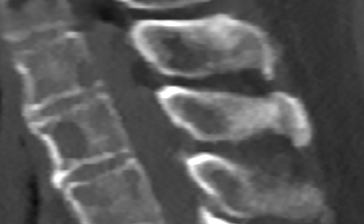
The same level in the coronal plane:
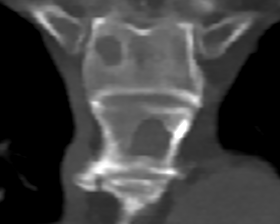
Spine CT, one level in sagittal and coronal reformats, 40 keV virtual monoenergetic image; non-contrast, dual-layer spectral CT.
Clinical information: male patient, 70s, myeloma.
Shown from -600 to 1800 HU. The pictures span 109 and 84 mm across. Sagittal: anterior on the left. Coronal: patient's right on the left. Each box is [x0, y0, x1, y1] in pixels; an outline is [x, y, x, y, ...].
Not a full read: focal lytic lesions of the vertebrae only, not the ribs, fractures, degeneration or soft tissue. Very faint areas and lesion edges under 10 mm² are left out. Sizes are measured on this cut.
Thoracic spine.
Centered on T3. Also in view: T1, T2 and T4.
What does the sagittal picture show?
Lytic lesion, partly visible, at [8, 0, 27, 11].
Lytic lesion, 0.8 x 0.5 cm, at [77, 61, 94, 86].
Lytic lesion, 1.3 x 0.9 cm, at [54, 120, 85, 157].
Lytic lesion, 0.7 x 0.5 cm, at [93, 104, 109, 125].
Lytic lesion, 1.2 x 0.7 cm, seen as 2 separate areas, of which the first was measured, [73, 184, 111, 209] and [95, 213, 120, 223].
Lytic lesion, 0.9 x 0.4 cm, at [125, 170, 137, 197].
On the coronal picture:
Lytic lesion, 1.0 x 0.7 cm, at [95, 36, 120, 65].
Lytic lesion, 1.4 x 1.1 cm, at [128, 118, 169, 157].
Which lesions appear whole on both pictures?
Sagittal [54, 120, 85, 157] matches coronal [128, 118, 169, 157]; AP 9 mm, transverse 12 mm, craniocaudal 12 mm.